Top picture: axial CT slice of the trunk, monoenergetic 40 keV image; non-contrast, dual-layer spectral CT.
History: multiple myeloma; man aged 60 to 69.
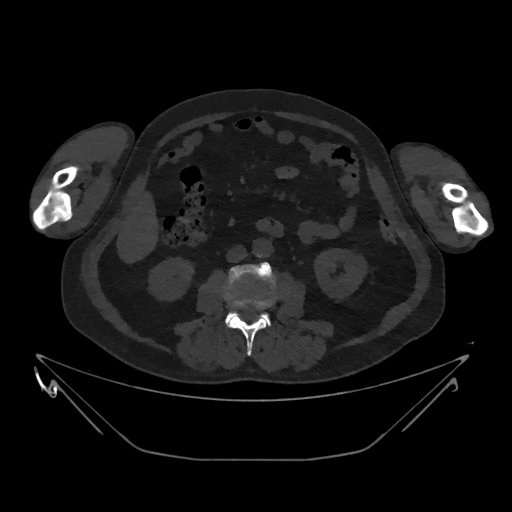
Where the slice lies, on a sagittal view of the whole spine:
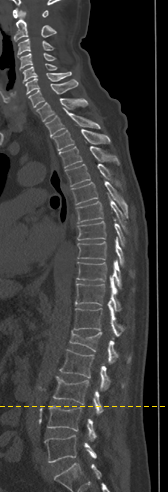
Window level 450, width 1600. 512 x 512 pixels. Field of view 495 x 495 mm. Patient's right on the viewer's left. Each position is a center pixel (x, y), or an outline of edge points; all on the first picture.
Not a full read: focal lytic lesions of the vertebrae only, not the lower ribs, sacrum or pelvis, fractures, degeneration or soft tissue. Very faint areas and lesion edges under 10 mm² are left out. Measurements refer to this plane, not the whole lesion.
The slice cuts parts of L3 and L4.
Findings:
No lytic lesion was outlined on this cut.